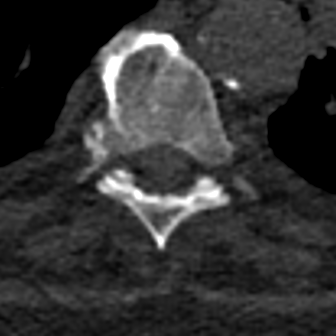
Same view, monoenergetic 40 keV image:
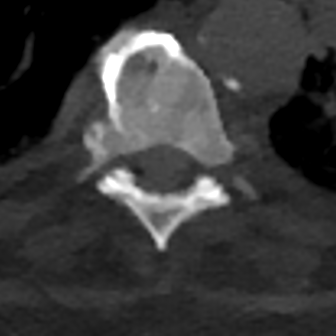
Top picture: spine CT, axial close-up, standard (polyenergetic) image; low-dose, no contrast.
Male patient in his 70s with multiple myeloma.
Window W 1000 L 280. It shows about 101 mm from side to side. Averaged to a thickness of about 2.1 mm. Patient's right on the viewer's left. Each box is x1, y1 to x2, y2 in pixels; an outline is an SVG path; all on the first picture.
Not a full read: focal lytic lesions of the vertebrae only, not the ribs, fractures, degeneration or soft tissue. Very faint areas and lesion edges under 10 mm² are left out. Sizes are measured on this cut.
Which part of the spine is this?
Thoracic spine.
The vertebra's cross-section is at x1=97 y1=32 x2=232 y2=247.
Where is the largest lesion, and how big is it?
10 x 6 mm osteolytic lesion, outline M138 53L147 63H156L157 67L152 75H147L143 70L126 71V60Z; mean about 50 HU.